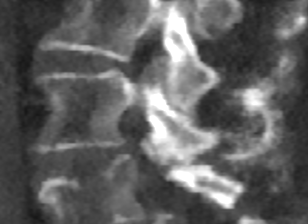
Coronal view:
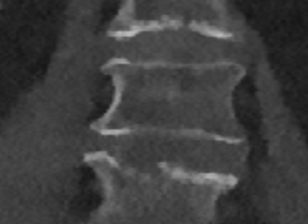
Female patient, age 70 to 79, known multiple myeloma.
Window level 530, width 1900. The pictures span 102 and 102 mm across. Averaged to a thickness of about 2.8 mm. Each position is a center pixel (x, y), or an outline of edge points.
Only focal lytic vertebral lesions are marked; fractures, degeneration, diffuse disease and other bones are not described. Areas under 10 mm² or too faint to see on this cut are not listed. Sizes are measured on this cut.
Sagittal and coronal CT close-ups of one vertebra, virtual monoenergetic reconstruction at 40 keV; unenhanced low-dose dual-energy scan.
The pictures show the lumbar spine.
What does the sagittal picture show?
| Finding | Size | Location |
|---|---|---|
| lytic lesion | 12 mm | center (79, 119) |
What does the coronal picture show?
| Label | Size on this cut | Position |
|---|---|---|
| lytic lesion | 6 mm | center (143, 15) |